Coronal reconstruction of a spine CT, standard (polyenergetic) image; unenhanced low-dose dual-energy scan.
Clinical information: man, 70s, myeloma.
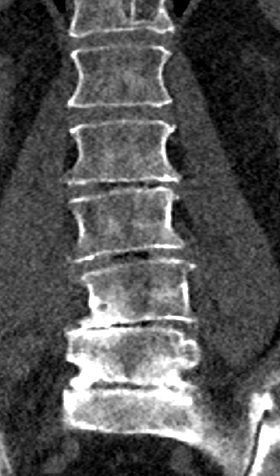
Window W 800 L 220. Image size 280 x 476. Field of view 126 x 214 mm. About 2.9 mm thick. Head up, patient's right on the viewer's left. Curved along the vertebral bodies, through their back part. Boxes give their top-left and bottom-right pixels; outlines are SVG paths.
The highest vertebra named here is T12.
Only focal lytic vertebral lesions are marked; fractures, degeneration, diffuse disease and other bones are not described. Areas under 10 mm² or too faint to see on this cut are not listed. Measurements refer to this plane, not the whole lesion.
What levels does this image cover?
The image shows T12 to L5.
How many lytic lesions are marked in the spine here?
Two focal lytic lesions.
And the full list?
Focal lytic lesion, partly visible, at x1=136 y1=0 x2=158 y2=18.
Focal lytic lesion, 1.3 x 0.4 cm, at x1=85 y1=204 x2=94 y2=232.